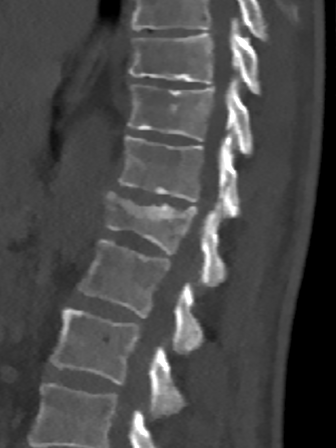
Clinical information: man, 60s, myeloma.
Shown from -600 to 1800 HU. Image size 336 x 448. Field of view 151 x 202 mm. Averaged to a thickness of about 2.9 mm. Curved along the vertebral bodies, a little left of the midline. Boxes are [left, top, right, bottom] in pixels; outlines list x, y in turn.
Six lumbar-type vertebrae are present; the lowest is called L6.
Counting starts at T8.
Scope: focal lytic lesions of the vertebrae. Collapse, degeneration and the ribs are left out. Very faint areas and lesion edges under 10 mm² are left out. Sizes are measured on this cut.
Sagittal reconstruction of a spine CT, virtual monoenergetic reconstruction at 40 keV; low-dose, no contrast.
The image shows T8 to L3.
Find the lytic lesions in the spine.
4 x 3 mm focal lytic lesion, at [101, 335, 108, 344].
Summary: one focal lytic lesion.